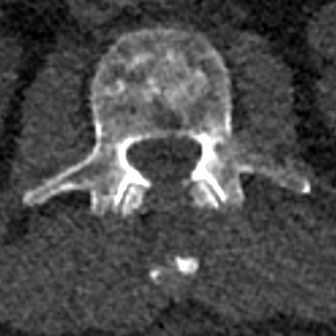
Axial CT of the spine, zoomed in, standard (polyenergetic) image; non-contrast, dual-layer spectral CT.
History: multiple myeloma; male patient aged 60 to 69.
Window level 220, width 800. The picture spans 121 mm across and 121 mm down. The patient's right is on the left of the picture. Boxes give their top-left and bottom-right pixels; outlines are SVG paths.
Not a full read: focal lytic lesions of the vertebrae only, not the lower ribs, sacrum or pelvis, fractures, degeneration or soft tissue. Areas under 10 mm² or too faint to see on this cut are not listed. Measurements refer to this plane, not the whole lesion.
Region: lumbar spine.
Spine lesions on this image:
[{"label": "focal osteolytic lesion", "size": "14 mm", "location": "x1=153 y1=95 x2=182 y2=129"},
{"label": "focal osteolytic lesion", "size": "9 mm", "location": "x1=185 y1=51 x2=207 y2=69"}]